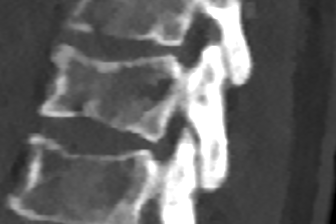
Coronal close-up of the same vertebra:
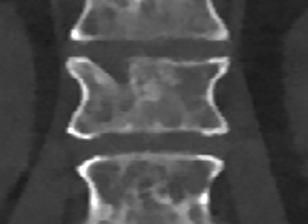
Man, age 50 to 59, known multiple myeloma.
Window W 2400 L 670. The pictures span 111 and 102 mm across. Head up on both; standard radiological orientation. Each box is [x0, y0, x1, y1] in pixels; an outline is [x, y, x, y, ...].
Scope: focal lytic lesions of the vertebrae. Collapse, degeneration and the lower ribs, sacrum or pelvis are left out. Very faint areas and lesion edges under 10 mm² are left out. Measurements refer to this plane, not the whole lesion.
Two enlarged CT reformats of a vertebra, sagittal then coronal, virtual monoenergetic reconstruction at 40 keV; low-dose technique without contrast.
Region: thoracic and lumbar spine.
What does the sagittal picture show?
[{"label": "osteolytic lesion", "size": "partly shown", "location": "outline [91, 0, 111, 0, 109, 5, 98, 7, 93, 13, 97, 20, 107, 21, 99, 32, 95, 32, 85, 20, 79, 19]"},
{"label": "osteolytic lesion", "size": "3.4 x 1.4 cm", "location": "outline [71, 62, 93, 68, 108, 76, 118, 73, 122, 67, 147, 64, 155, 71, 148, 78, 151, 85, 155, 86, 161, 79, 170, 79, 171, 84, 168, 93, 156, 103, 147, 96, 133, 99, 130, 103, 119, 103, 108, 94, 112, 86, 109, 77, 95, 78, 91, 84, 84, 85, 81, 76, 69, 75]"},
{"label": "osteolytic lesion", "size": "0.6 x 0.4 cm", "location": "[71, 95, 85, 110]"},
{"label": "osteolytic lesion", "size": "2.2 x 1.0 cm", "location": "in 2 parts (size of the first), outline [45, 150, 50, 150, 69, 160, 70, 168, 59, 172, 58, 175, 61, 178, 59, 185, 53, 196, 46, 200, 53, 206, 53, 211, 49, 214, 39, 214, 25, 200, 35, 188, 52, 178, 43, 174, 42, 171, 42, 154] and outline [127, 159, 134, 161, 134, 165, 128, 170, 131, 181, 119, 201, 110, 207, 102, 203, 106, 193, 97, 189, 105, 176, 103, 169, 114, 161, 123, 165]"}]
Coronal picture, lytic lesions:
[{"label": "osteolytic lesion", "size": "0.7 x 0.4 cm", "location": "[83, 13, 96, 34]"},
{"label": "osteolytic lesion", "size": "0.7 x 0.5 cm", "location": "[95, 101, 111, 121]"},
{"label": "osteolytic lesion", "size": "1.7 x 1.3 cm", "location": "outline [214, 64, 217, 65, 217, 72, 206, 83, 204, 93, 198, 96, 202, 103, 198, 107, 188, 106, 181, 94, 173, 90, 175, 85, 181, 82, 175, 69, 179, 66, 189, 68]"},
{"label": "osteolytic lesion", "size": "0.6 x 0.4 cm", "location": "[200, 112, 211, 127]"},
{"label": "osteolytic lesion", "size": "1.8 x 1.1 cm", "location": "in 3 parts (size of the first), outline [196, 160, 204, 162, 209, 169, 206, 176, 209, 185, 202, 192, 188, 191, 178, 202, 174, 202, 172, 196, 167, 192, 162, 192, 161, 189, 169, 183, 174, 173, 183, 171, 186, 164], outline [105, 163, 116, 167, 112, 184, 121, 187, 131, 196, 127, 201, 121, 200, 116, 206, 107, 203, 100, 196, 97, 185, 92, 179, 95, 166] and [190, 204, 203, 223]"},
{"label": "osteolytic lesion", "size": "partly shown", "location": "in 2 parts, outline [142, 193, 148, 194, 159, 204, 160, 209, 156, 212, 159, 215, 170, 219, 164, 220, 163, 223, 127, 221, 126, 217, 130, 210, 139, 210, 137, 212, 139, 215, 145, 212, 141, 210, 143, 208] and outline [144, 161, 145, 166, 140, 175, 150, 178, 152, 182, 141, 190, 138, 188, 141, 182, 139, 178, 131, 181, 125, 180, 129, 167]"}]
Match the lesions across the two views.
Sagittal [68, 62, 171, 103] matches coronal [173, 64, 217, 107]; AP 34 mm, transverse 15 mm, craniocaudal 14 mm.